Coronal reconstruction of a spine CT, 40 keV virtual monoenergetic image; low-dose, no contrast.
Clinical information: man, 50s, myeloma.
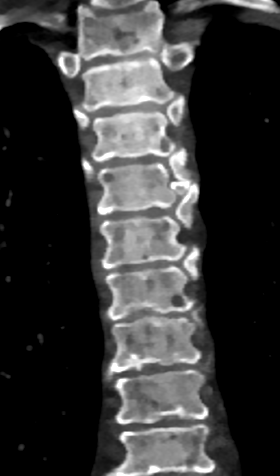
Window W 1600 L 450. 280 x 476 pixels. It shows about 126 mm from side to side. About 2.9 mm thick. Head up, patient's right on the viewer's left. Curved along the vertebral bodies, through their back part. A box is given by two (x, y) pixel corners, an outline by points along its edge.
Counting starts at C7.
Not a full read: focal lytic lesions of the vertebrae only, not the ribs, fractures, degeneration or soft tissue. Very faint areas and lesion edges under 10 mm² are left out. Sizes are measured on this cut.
Vertebrae in view: C7 to T9.
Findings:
6 x 3 mm focal lytic lesion, at (161, 139)-(168, 151).
6 x 4 mm focal lytic lesion, at (103, 173)-(114, 181).
7 x 5 mm focal lytic lesion, at (113, 228)-(124, 241).
9 x 7 mm focal lytic lesion, at (151, 223)-(168, 238).
6 x 5 mm focal lytic lesion, at (171, 295)-(183, 306).
5 x 3 mm focal lytic lesion, at (126, 335)-(133, 344).
6 x 3 mm focal lytic lesion, at (167, 335)-(173, 346).
6 x 4 mm focal lytic lesion, in 2 parts (size of the first), (185, 456)-(196, 467) and (193, 436)-(199, 452).